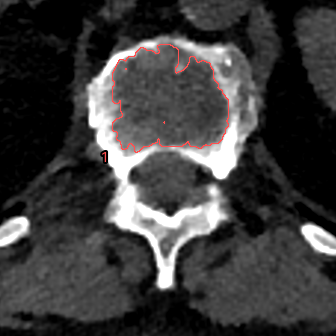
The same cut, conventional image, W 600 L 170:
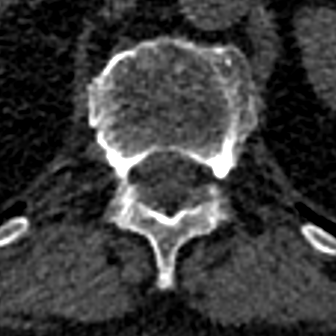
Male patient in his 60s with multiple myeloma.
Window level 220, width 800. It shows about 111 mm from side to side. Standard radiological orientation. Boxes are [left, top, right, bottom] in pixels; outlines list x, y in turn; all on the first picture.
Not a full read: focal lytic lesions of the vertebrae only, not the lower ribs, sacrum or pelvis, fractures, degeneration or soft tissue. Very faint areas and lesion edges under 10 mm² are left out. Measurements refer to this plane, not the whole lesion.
First image: axial CT of the spine, zoomed in, monoenergetic 40 keV image; unenhanced low-dose dual-energy scan.
Region: thoracic and lumbar spine.
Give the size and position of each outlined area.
1. Lytic lesion, 4.2 x 3.5 cm, outline [160, 45, 177, 50, 176, 74, 191, 57, 209, 64, 227, 100, 227, 125, 217, 142, 162, 145, 158, 137, 136, 151, 131, 142, 122, 147, 113, 129, 123, 116, 121, 100, 113, 100, 113, 73, 120, 60, 134, 57, 141, 48, 158, 54].